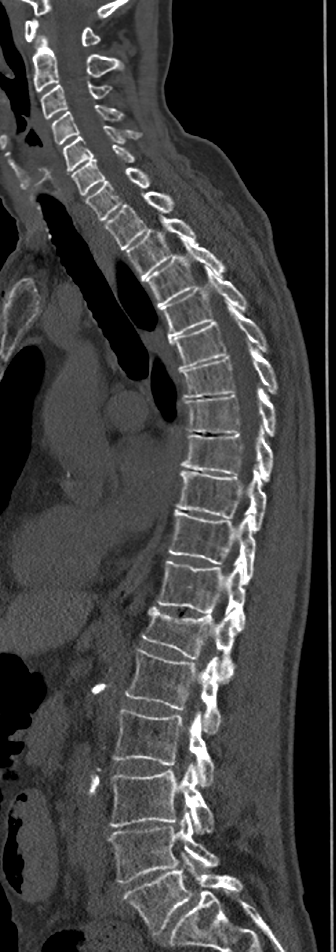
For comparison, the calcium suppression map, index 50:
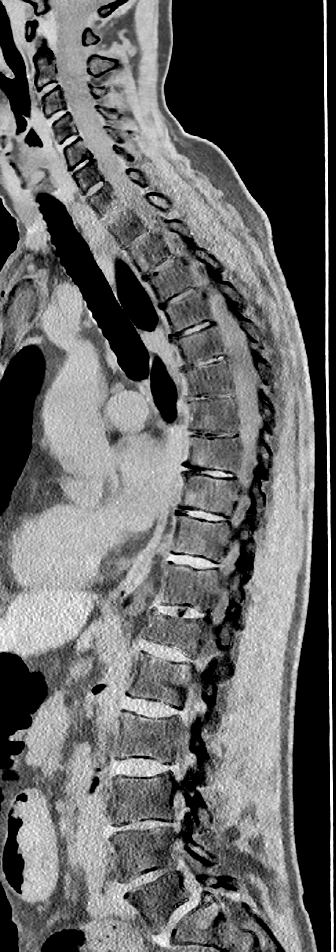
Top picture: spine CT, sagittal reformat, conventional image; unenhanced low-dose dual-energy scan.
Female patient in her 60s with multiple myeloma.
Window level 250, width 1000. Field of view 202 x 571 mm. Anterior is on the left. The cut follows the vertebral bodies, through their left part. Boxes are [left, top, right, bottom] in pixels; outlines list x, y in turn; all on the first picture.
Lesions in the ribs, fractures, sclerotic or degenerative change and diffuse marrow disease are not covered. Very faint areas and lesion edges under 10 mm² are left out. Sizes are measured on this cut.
The image shows C1 to L5.
Spine lesions on this image:
Osteolytic lesion, 4 x 3 mm, at [52, 92, 57, 98]. Osteolytic lesion, 8 x 5 mm, at [139, 257, 148, 269]. 12 x 8 mm osteolytic lesion, at [148, 233, 161, 252]. 8 x 4 mm osteolytic lesion, at [198, 451, 204, 463]. Osteolytic lesion, 7 x 5 mm, at [187, 494, 196, 504]. 10 x 4 mm osteolytic lesion, at [198, 491, 206, 506]. 19 x 7 mm osteolytic lesion, at [197, 523, 211, 553]. Osteolytic lesion, 11 x 5 mm, at [130, 721, 138, 738].
Total: eight osteolytic lesions. Largest: 19 x 7 mm.